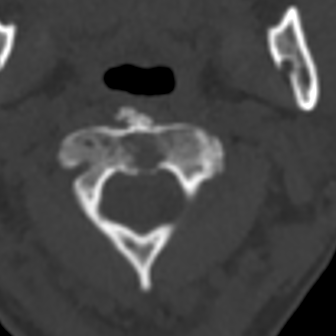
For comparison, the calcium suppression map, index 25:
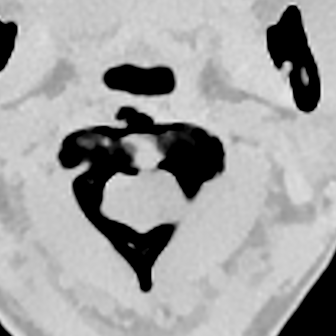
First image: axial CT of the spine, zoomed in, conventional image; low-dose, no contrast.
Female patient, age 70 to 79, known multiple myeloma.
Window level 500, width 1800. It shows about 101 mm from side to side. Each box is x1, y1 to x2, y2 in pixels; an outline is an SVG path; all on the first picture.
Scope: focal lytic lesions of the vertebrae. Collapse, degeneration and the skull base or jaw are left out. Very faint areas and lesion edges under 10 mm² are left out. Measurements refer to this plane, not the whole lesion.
Level: C2.
Vertebra: x1=59 y1=110 x2=221 y2=290.
Recorded lesions:
- 1.3 x 0.9 cm focal osteolytic lesion, outline M134 134L151 136L156 150L162 153V157L152 167L144 168L135 164L134 147L130 143L122 144L126 136Z.